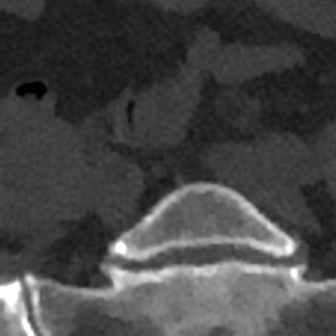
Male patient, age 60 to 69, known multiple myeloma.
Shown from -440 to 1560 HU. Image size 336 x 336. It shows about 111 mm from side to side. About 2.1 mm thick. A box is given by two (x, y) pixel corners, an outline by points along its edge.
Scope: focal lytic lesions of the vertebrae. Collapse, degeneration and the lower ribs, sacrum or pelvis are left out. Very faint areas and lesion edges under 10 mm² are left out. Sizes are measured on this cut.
Axial CT slice, enlarged on the vertebra, monoenergetic 40 keV image; low-dose, no contrast.
Region: lumbar spine.
Vertebra: (110, 185)-(296, 258).
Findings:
No lytic lesion was outlined on this cut.